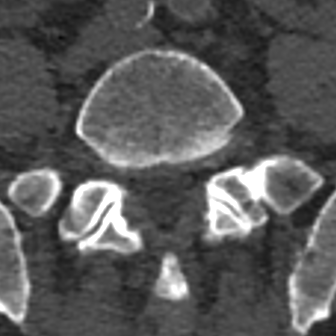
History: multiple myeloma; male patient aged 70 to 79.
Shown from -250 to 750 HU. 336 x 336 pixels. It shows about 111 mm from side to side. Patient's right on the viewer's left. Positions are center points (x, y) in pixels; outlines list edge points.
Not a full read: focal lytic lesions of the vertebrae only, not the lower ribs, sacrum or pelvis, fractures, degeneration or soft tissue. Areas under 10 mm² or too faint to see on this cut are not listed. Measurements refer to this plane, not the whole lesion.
Axial CT slice, enlarged on the vertebra, conventional image; low-dose, no contrast.
Lumbar spine.
Lesions:
No lytic lesion was outlined on this cut.